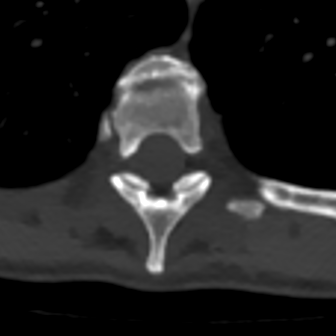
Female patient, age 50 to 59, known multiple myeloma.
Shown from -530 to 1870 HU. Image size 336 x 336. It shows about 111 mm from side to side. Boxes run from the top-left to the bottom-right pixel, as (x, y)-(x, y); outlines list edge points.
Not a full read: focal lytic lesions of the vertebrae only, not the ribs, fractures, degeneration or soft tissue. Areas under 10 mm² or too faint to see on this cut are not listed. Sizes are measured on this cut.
Axial CT of the spine, zoomed in, virtual monoenergetic reconstruction at 40 keV; low-dose technique without contrast.
Region: thoracic spine.
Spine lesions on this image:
No lytic lesion was outlined on this cut.